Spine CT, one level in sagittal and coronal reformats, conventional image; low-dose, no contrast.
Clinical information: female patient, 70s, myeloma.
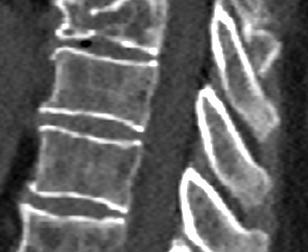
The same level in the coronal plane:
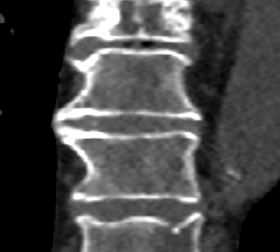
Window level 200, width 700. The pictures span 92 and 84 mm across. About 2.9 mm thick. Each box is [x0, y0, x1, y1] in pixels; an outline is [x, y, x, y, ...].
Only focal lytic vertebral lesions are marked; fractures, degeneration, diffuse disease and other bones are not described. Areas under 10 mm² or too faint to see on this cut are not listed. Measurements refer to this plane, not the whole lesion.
Thoracic spine.
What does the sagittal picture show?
- Partly shown focal osteolytic lesion, in 2 parts, [81, 0, 152, 42] and [69, 6, 77, 25]; about 70 HU inside.
- 7 x 5 mm focal osteolytic lesion, at [69, 60, 84, 81].
- 9 x 7 mm focal osteolytic lesion, at [98, 64, 124, 87]; about 90 HU inside.
- 9 x 4 mm focal osteolytic lesion, at [117, 151, 133, 177].
- 8 x 7 mm focal osteolytic lesion, at [39, 222, 62, 249]; about 30 HU inside.
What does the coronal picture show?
Partly shown focal osteolytic lesion, in 2 parts, [117, 0, 138, 33] and outline [155, 5, 160, 14, 158, 22, 164, 25, 169, 35, 148, 30, 143, 25, 146, 7]; about 60 HU inside.
12 x 6 mm focal osteolytic lesion, outline [134, 58, 150, 66, 160, 83, 150, 85, 141, 78, 134, 77, 127, 70, 132, 68, 127, 61]; about 60 HU inside.
5 x 4 mm focal osteolytic lesion, at [168, 157, 183, 171].
Partly shown focal osteolytic lesion, at [156, 227, 190, 251]; about 30 HU inside.
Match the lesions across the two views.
The lesion at [69, 60, 84, 81] (sagittal) is the one at [127, 58, 160, 85] (coronal): 5 mm front to back, 10 mm side to side, 8 mm tall.